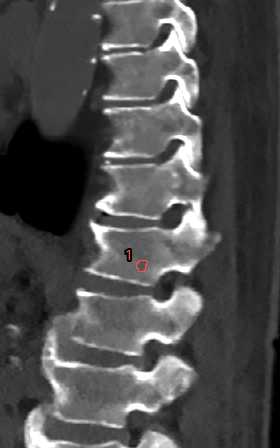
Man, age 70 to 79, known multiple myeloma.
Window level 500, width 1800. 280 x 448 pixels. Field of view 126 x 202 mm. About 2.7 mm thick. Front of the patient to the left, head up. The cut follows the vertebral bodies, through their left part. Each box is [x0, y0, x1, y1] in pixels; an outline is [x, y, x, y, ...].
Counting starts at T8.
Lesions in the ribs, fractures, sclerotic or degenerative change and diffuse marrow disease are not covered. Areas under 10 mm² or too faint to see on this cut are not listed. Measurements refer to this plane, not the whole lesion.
Sagittal CT reformat of the spine, 40 keV virtual monoenergetic image; unenhanced low-dose dual-energy scan.
Vertebrae in view: T8 to L3.
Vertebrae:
T8: [101, 0, 196, 49]
T9: [101, 30, 198, 105]
T10: [105, 89, 202, 163]
T11: [97, 147, 206, 232]
T12: [87, 211, 218, 285]
L1: [49, 287, 200, 356]
L2: [43, 345, 192, 426]
L3: [25, 409, 178, 447]
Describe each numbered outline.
1. Osteolytic lesion, 0.5 x 0.4 cm, at [137, 261, 146, 270].